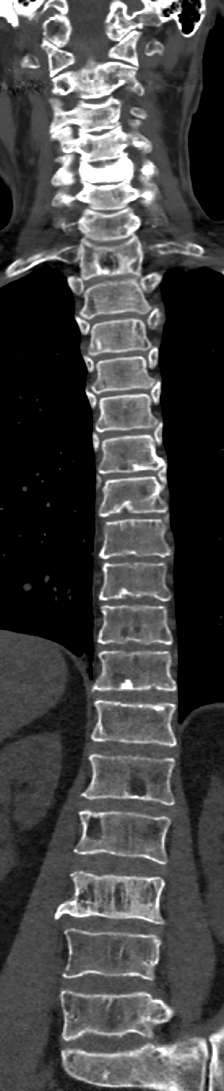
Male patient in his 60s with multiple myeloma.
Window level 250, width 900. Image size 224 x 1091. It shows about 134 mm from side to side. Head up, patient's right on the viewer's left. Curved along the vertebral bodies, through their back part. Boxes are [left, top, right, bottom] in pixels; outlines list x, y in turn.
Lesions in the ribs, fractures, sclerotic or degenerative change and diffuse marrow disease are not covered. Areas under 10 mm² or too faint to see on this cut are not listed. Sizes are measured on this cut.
Coronal CT reformat of the spine, conventional reconstruction; low-dose technique without contrast.
Levels shown: C1 to L5.
Findings:
- Lytic lesion, 7 mm, at [109, 74, 116, 83].
- Lytic lesion, 5 mm, at [84, 144, 92, 150].
- Lytic lesion, 11 mm, at [100, 252, 114, 269].
- Lytic lesion, 5 mm, at [132, 262, 137, 269].
- Lytic lesion, 8 mm, at [88, 298, 94, 310].
- Lytic lesion, 5 mm, at [120, 465, 127, 469].
- Lytic lesion, 5 mm, at [140, 487, 145, 494].
- Lytic lesion, 6 mm, at [121, 627, 127, 636].
- Lytic lesion, 9 mm, at [112, 673, 125, 685].
- Lytic lesion, 14 mm, at [102, 711, 111, 732].
- Lytic lesion, 16 mm, at [128, 770, 146, 795].
- Lytic lesion, 13 mm, at [88, 818, 100, 838].
- Lytic lesion, 7 mm, at [149, 825, 158, 833].
- Lytic lesion, 13 mm, at [78, 883, 93, 900].
- Lytic lesion, 11 mm, at [114, 888, 123, 905].
- Lytic lesion, 6 mm, at [122, 951, 128, 959].
- Lytic lesion, 10 mm, at [65, 994, 70, 1010].